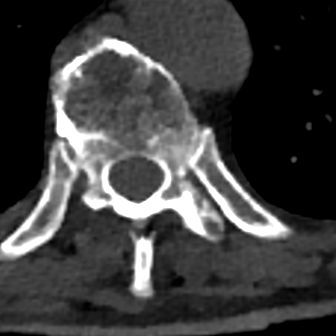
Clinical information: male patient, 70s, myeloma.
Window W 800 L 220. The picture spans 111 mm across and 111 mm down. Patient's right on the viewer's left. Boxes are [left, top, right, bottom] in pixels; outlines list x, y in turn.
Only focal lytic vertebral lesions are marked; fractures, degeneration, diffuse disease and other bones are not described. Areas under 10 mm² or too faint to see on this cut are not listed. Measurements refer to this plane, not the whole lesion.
Transverse CT image centered on the spine, 40 keV virtual monoenergetic image; unenhanced low-dose dual-energy scan.
Thoracic spine.
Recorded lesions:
- 27 by 17 mm focal osteolytic lesion, outline [103, 51, 113, 51, 134, 61, 136, 67, 126, 84, 128, 93, 116, 105, 112, 100, 95, 100, 93, 103, 74, 103, 69, 107, 67, 93, 91, 83, 90, 78, 83, 73, 85, 64].
- 13 by 7 mm focal osteolytic lesion, outline [154, 72, 163, 75, 167, 80, 159, 95, 162, 98, 161, 109, 153, 108, 152, 98, 144, 93, 153, 80].